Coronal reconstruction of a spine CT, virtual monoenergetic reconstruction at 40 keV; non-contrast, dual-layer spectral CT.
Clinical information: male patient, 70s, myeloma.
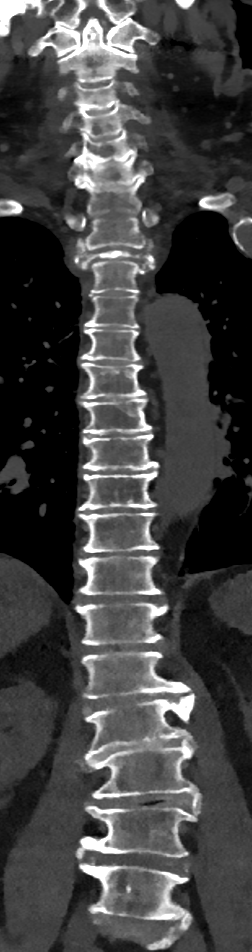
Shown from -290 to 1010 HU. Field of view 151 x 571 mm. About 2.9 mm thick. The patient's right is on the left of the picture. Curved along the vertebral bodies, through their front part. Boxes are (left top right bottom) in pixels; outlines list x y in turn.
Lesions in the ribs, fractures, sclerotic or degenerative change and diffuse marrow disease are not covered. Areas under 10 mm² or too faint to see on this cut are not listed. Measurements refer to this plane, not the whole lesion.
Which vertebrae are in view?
Levels shown: C1 to L5.
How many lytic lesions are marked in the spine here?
Eight focal osteolytic lesions.
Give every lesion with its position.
- Focal osteolytic lesion, 7 x 6 mm, at (86 58 97 67).
- Focal osteolytic lesion, 9 x 6 mm, at (92 121 102 134).
- Focal osteolytic lesion, 14 x 7 mm, at (92 146 114 157).
- Focal osteolytic lesion, 6 x 5 mm, at (111 172 120 179).
- Focal osteolytic lesion, 14 x 4 mm, at (119 446 141 454).
- Focal osteolytic lesion, 12 x 7 mm, at (96 520 114 532).
- Focal osteolytic lesion, 9 x 6 mm, at (116 778 128 790).
- Focal osteolytic lesion, 11 x 6 mm, at (117 871 126 889).